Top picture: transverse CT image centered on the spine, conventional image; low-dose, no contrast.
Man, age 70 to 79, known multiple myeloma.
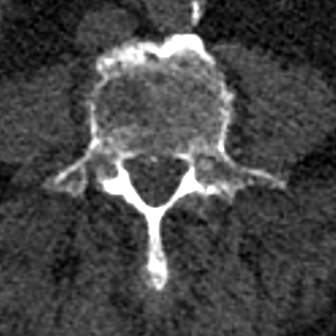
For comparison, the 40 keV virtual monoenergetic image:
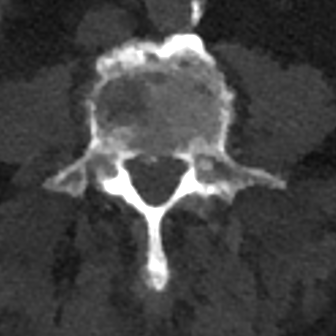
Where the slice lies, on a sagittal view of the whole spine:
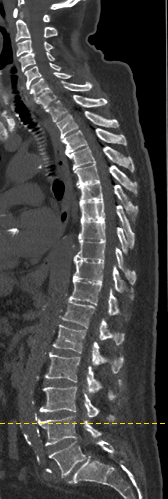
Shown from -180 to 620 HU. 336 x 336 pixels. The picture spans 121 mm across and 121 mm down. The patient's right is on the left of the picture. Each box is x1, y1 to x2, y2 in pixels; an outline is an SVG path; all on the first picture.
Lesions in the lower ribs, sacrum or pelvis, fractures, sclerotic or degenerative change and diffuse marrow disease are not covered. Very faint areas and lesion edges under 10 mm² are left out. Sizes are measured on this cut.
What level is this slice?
Level: L4.
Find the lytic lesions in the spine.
- 1.9 x 1.4 cm focal lytic lesion, at x1=97 y1=78 x2=144 y2=120; attenuation near 40 HU.